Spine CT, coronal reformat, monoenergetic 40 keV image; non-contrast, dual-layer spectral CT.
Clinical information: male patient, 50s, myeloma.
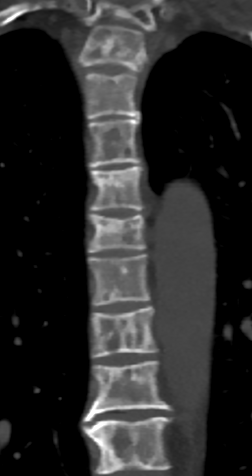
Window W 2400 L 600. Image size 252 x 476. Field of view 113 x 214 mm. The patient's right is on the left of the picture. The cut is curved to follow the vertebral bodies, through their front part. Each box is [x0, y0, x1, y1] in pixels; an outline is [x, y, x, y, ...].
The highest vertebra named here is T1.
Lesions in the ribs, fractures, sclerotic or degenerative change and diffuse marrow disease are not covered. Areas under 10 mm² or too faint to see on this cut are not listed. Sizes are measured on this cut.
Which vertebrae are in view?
The image shows T1 to T10.
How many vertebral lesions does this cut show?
Eight lytic lesions.
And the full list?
6 mm lytic lesion, at [135, 11, 147, 21].
7 mm lytic lesion, in 2 parts (size of the first), [96, 29, 110, 38] and [88, 48, 100, 57].
15 mm lytic lesion, outline [125, 31, 134, 34, 134, 38, 139, 44, 138, 51, 132, 52, 131, 48, 122, 41, 119, 50, 114, 55, 110, 55, 109, 53, 114, 46, 114, 40, 124, 40, 127, 37].
15 mm lytic lesion, in 2 parts (size of the first), [101, 128, 120, 159] and [124, 148, 130, 156].
7 mm lytic lesion, at [122, 231, 134, 243].
14 mm lytic lesion, outline [104, 320, 112, 321, 113, 326, 119, 335, 119, 346, 113, 350, 107, 348, 107, 341, 114, 332, 112, 330, 103, 330, 101, 321].
15 mm lytic lesion, at [109, 382, 141, 400].
13 mm lytic lesion, at [112, 429, 132, 457].